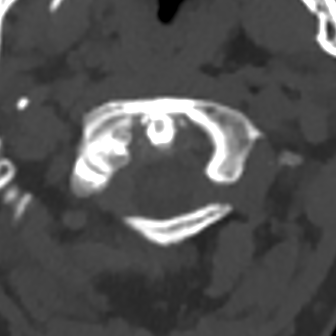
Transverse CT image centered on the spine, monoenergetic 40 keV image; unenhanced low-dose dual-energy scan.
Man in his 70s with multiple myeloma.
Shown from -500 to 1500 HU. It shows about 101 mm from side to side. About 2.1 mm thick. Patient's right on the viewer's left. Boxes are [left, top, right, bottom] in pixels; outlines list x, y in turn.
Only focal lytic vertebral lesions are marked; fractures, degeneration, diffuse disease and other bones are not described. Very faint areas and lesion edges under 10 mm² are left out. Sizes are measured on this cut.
The slice cuts parts of C1 and C2.
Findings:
No lytic lesion is recorded on this cut.